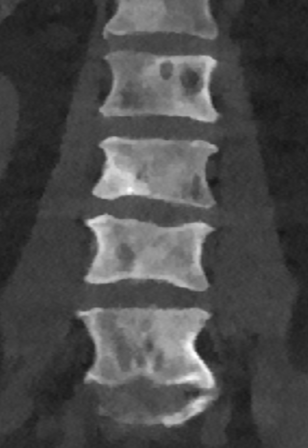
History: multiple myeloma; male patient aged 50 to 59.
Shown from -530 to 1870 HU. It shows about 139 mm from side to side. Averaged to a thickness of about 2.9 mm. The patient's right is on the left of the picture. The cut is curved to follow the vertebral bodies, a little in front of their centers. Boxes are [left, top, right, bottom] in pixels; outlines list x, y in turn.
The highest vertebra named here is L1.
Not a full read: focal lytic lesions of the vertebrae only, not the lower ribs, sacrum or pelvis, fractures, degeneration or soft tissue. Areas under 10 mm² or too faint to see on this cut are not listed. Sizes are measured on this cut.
Coronal reconstruction of a spine CT, 40 keV virtual monoenergetic image; low-dose, no contrast.
The image shows L1 to L5.
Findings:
- Osteolytic lesion, 14 mm, outline [128, 80, 131, 81, 132, 85, 131, 93, 137, 97, 137, 100, 142, 104, 141, 107, 135, 107, 132, 104, 128, 107, 123, 107, 121, 104, 123, 101, 123, 95, 121, 93, 123, 90, 128, 91, 130, 89, 126, 86].
- Osteolytic lesion, 8 mm, at [160, 64, 172, 79].
- Osteolytic lesion, 12 mm, outline [187, 69, 200, 75, 196, 82, 196, 85, 199, 88, 192, 94, 186, 94, 186, 89, 180, 80].
- Osteolytic lesion, 11 mm, at [190, 176, 202, 199].
- Osteolytic lesion, 13 mm, outline [122, 243, 126, 243, 135, 255, 131, 260, 129, 266, 130, 270, 119, 269, 121, 263, 119, 254, 122, 252].
- Osteolytic lesion, 18 mm, outline [117, 337, 121, 337, 122, 346, 126, 352, 140, 349, 146, 340, 150, 341, 152, 349, 150, 351, 140, 351, 144, 358, 144, 362, 139, 366, 136, 359, 131, 357, 128, 359, 126, 367, 122, 367, 121, 364, 127, 359, 127, 356, 124, 355, 121, 359, 117, 357, 118, 353, 115, 351].